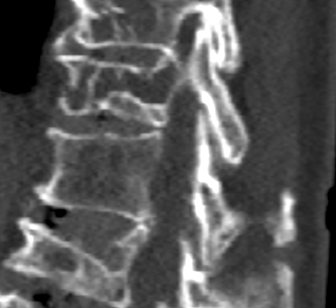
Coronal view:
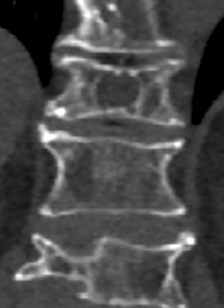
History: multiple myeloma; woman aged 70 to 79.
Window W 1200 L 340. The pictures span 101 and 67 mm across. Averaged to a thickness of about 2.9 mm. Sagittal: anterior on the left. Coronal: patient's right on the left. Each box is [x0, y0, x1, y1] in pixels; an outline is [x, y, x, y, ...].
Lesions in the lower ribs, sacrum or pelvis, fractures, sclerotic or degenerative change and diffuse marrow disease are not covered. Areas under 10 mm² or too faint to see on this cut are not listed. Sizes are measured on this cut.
Sagittal and coronal CT close-ups of one vertebra, conventional reconstruction; low-dose, no contrast.
Region: thoracic and lumbar spine.
The pictures are centered on T12. Also in view: T10, T11, L1 and L2.
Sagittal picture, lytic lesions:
Partly visible focal osteolytic lesion, at [91, 0, 156, 40]; attenuation near 40 HU. Focal osteolytic lesion, 13 by 8 mm, seen as 2 separate areas, of which the first was measured, outline [108, 68, 113, 70, 112, 77, 115, 79, 125, 79, 129, 74, 136, 81, 132, 86, 124, 85, 109, 90, 103, 96, 96, 96, 95, 84, 101, 79, 101, 73] and outline [85, 68, 90, 68, 90, 74, 84, 81, 84, 101, 80, 108, 73, 108, 69, 103, 69, 92, 78, 85, 82, 78, 82, 70]; attenuation near 20 HU. 16 by 8 mm focal osteolytic lesion, seen as 2 separate areas, of which the first was measured, [72, 144, 100, 196] and [104, 144, 122, 170]; attenuation near 20 HU. 9 by 5 mm focal osteolytic lesion, at [98, 181, 123, 198]. Focal osteolytic lesion, 9 by 6 mm, at [46, 250, 74, 270].
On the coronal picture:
Focal osteolytic lesion, partly visible, at [116, 0, 151, 40]; attenuation near 30 HU. 23 by 12 mm focal osteolytic lesion, at [87, 71, 158, 111]; attenuation near 20 HU. 16 by 9 mm focal osteolytic lesion, at [65, 149, 94, 201]; attenuation near 10 HU. 6 by 4 mm focal osteolytic lesion, at [52, 257, 70, 273]. 15 by 11 mm focal osteolytic lesion, at [127, 253, 164, 298]; attenuation near 10 HU.